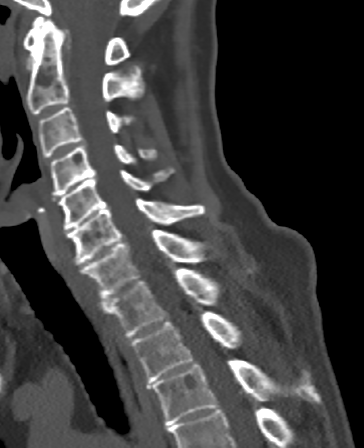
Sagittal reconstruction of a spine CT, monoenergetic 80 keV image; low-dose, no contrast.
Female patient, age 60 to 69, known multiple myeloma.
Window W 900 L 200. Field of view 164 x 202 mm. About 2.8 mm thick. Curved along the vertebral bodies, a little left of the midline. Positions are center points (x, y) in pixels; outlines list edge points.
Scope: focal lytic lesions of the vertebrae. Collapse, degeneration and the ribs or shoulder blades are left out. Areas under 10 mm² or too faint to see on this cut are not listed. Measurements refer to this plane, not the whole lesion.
Vertebrae in view: C1 to T4.
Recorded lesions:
9 x 8 mm focal osteolytic lesion, at center (43, 77). 5 x 4 mm focal osteolytic lesion, at center (76, 158). 5 x 4 mm focal osteolytic lesion, at center (86, 237). 11 x 5 mm focal osteolytic lesion, at center (126, 310). 6 x 5 mm focal osteolytic lesion, at center (190, 381).
In all, five focal osteolytic lesions on this image. Largest: 11 x 5 mm.